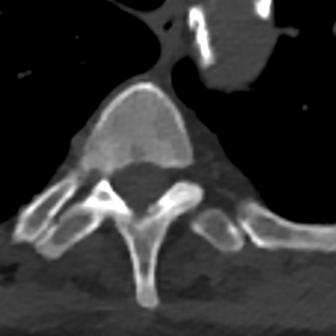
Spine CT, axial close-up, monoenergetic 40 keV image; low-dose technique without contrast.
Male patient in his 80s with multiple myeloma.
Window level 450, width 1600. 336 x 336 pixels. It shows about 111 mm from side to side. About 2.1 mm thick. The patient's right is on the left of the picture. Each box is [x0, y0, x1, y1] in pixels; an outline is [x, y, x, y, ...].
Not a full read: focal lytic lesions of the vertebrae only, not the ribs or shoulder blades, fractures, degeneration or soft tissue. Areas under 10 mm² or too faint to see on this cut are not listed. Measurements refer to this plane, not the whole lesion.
The slice lies in the thoracic spine.
The slice cuts parts of T3 and T4.
Findings:
No focal lytic lesion is marked on this image.